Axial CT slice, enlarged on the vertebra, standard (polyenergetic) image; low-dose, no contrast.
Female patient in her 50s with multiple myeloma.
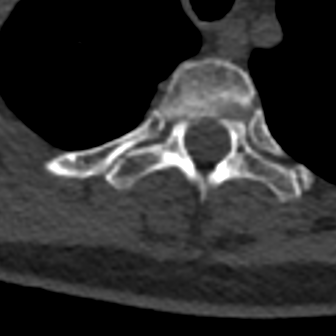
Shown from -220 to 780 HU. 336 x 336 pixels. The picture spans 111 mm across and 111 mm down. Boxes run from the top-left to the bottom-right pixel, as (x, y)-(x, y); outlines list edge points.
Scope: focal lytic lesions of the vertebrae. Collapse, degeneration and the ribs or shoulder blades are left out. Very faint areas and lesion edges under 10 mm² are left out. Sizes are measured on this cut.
Thoracic spine.
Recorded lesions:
| Label | Size on this cut | Position |
|---|---|---|
| osteolytic lesion | 6 mm | (170, 83)-(180, 97) |
| osteolytic lesion | 5 mm | (215, 67)-(225, 79) |